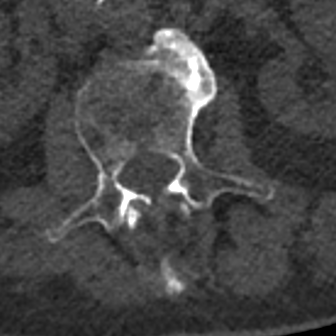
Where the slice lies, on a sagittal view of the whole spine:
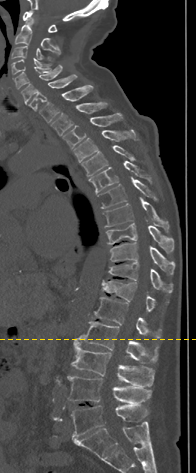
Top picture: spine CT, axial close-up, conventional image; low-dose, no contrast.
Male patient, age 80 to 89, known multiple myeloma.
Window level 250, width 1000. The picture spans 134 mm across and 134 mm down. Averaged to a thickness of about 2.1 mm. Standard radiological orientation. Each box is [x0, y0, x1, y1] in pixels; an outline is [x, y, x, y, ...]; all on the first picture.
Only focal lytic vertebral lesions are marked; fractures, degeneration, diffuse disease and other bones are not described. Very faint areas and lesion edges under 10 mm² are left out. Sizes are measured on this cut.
The slice cuts parts of L1 and L2.
Vertebra: [46, 29, 272, 240].
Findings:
| Finding | Size | Location |
|---|---|---|
| osteolytic lesion | 12 by 7 mm | [80, 124, 104, 150] |
| osteolytic lesion | 10 by 6 mm | [144, 72, 162, 93] |